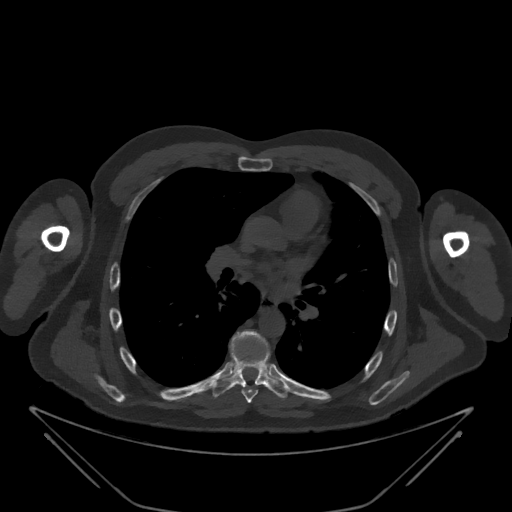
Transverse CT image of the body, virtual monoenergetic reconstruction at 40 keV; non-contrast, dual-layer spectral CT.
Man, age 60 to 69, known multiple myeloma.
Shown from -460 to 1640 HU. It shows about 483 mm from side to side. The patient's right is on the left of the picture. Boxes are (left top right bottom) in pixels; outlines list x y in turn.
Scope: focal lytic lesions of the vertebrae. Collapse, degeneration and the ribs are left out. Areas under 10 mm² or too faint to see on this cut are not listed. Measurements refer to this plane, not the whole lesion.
Region: thoracic spine.
Levels in the slice: T7 and T8.
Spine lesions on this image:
No focal lytic lesion is marked on this image.